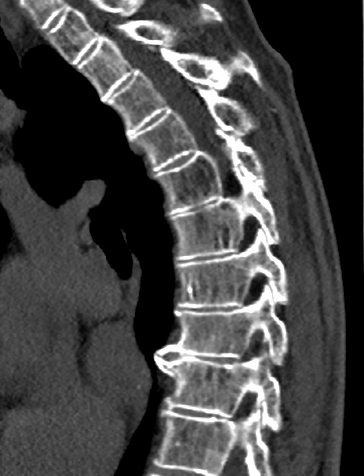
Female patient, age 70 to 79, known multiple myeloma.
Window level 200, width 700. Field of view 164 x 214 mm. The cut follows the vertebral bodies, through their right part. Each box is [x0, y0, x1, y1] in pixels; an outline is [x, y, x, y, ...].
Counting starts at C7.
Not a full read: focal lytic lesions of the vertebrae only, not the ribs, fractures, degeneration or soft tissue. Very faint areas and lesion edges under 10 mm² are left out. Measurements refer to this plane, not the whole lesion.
Sagittal CT reformat of the spine, conventional reconstruction; non-contrast, dual-layer spectral CT.
Levels shown: C7 to T10.
Vertebrae:
C7: [20, 0, 65, 28]; T1: [46, 0, 142, 63]; T2: [79, 4, 220, 101]; T3: [108, 49, 257, 133]; T4: [132, 90, 252, 169]; T5: [157, 134, 263, 212]; T6: [172, 174, 279, 258]; T7: [178, 231, 287, 306]; T8: [156, 288, 287, 364]; T9: [154, 352, 281, 429]; T10: [156, 411, 272, 475]
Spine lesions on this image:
Focal lytic lesion, 7 mm, at [63, 45, 78, 51].
Focal lytic lesion, 9 mm, at [187, 63, 204, 77].
Focal lytic lesion, 12 mm, seen as 2 separate areas, of which the first was measured, [158, 140, 180, 159] and [160, 128, 168, 137]; attenuation near 70 HU.
Focal lytic lesion, 16 mm, outline [197, 160, 205, 160, 212, 170, 213, 177, 210, 181, 210, 190, 206, 194, 204, 194, 203, 190, 194, 179, 194, 166]; attenuation near -10 HU.
Focal lytic lesion, 4 mm, at [197, 215, 204, 224].
Focal lytic lesion, 10 mm, at [222, 226, 228, 247].
Focal lytic lesion, 6 mm, at [213, 286, 217, 298].
Focal lytic lesion, 6 mm, at [180, 429, 191, 442].